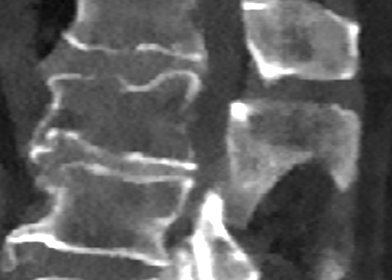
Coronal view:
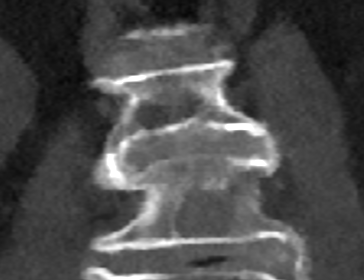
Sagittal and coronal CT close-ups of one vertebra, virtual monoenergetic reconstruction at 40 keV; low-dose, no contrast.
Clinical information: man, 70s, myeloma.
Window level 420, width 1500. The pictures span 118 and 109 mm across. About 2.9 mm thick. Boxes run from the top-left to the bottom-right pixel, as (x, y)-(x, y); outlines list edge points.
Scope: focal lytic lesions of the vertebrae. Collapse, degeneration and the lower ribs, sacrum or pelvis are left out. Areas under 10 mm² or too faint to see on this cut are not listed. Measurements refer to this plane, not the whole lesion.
Lumbar spine.
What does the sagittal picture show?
Lytic lesion, 7 by 6 mm, at (53, 110)-(76, 129). 14 by 6 mm lytic lesion, at (69, 224)-(112, 247).
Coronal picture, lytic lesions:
Lytic lesion, 10 by 7 mm, at (137, 106)-(170, 129).
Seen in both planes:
Sagittal (53, 110)-(76, 129) matches coronal (137, 106)-(170, 129); AP 7 mm, transverse 10 mm, craniocaudal 7 mm.